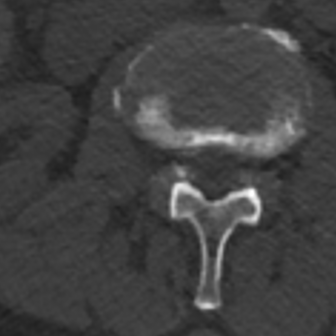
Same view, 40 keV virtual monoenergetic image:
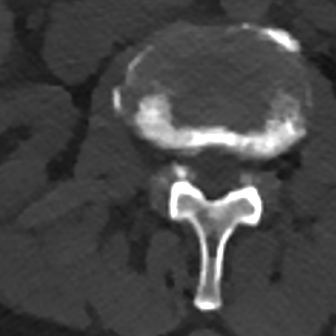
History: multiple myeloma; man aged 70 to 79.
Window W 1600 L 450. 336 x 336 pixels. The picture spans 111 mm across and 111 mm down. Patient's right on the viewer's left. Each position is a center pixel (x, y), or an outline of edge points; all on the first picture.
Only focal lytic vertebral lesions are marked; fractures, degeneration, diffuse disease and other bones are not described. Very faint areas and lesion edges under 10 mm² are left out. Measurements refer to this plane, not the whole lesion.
Top picture: transverse CT image centered on the spine, conventional image; unenhanced low-dose dual-energy scan.
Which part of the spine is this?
Region: lumbar spine.
Levels in the slice: L2 and L3.
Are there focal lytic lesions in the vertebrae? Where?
- 5 x 2 mm focal osteolytic lesion, at center (212, 245).